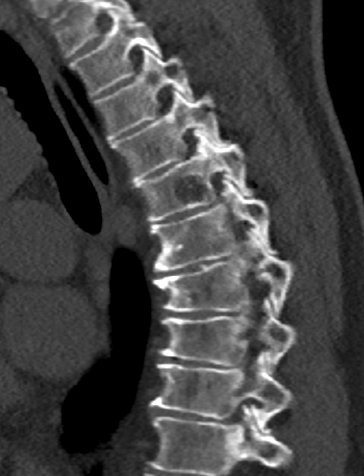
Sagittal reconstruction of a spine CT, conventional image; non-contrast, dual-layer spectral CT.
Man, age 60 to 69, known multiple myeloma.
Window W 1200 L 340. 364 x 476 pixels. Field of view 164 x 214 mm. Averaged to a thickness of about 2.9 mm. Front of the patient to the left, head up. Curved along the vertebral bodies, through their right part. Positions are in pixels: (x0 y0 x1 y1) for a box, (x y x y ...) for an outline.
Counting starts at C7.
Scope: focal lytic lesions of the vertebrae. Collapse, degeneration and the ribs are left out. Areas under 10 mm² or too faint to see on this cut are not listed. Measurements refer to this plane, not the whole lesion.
The image shows C7 to T10.
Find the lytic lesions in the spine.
- Osteolytic lesion, 12 mm, at (136 142 161 157).
- Osteolytic lesion, 15 mm, at (175 176 204 202).
- Osteolytic lesion, 11 mm, at (186 373 199 396).